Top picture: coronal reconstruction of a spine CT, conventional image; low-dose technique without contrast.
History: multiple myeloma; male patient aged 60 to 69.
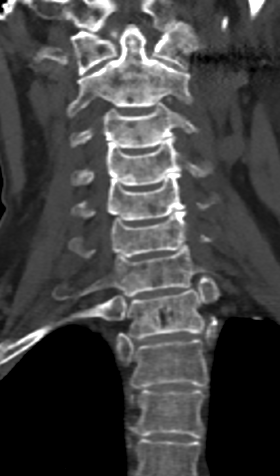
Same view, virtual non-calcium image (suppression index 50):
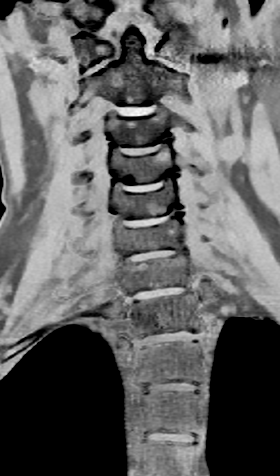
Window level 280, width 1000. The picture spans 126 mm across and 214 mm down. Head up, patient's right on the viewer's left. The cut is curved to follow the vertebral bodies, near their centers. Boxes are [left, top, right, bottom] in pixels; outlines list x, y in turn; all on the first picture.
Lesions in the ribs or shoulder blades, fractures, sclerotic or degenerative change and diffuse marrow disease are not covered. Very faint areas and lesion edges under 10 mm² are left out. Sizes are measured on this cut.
The image shows C1 to T4.
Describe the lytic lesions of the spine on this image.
Focal lytic lesion, 5 x 4 mm, at [112, 75, 122, 84]. Focal lytic lesion, 6 x 4 mm, at [157, 152, 168, 161]. Focal lytic lesion, 5 x 2 mm, at [160, 313, 165, 324].
Total: three focal lytic lesions.